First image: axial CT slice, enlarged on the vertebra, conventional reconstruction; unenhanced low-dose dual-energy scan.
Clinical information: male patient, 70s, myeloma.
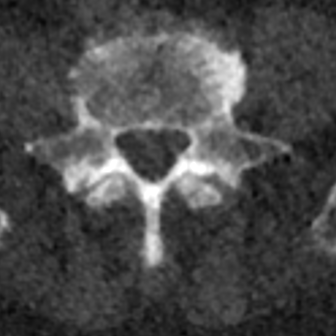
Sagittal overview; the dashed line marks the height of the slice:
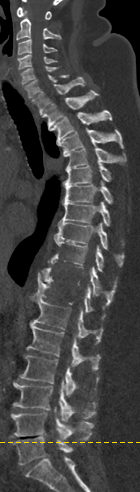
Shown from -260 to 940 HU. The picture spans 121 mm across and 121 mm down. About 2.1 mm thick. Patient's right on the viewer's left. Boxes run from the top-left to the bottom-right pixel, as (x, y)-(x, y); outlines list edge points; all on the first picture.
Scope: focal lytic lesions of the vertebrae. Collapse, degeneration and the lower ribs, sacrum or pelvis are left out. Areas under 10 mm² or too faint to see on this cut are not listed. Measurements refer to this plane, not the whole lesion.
Levels in the slice: L4 and L5.
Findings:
No focal lytic lesion is marked on this image.